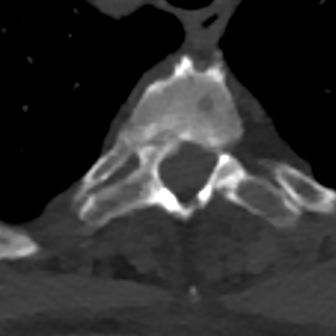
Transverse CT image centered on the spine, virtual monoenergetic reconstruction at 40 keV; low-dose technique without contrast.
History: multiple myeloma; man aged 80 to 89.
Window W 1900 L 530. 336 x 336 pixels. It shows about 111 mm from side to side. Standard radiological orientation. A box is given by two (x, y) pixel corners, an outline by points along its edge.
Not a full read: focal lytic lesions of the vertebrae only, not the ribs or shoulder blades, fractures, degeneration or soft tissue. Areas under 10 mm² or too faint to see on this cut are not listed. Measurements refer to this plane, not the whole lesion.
Region: thoracic spine.
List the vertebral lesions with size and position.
[{"label": "osteolytic lesion", "size": "5 x 5 mm", "location": "(199, 96)-(213, 110)"}]